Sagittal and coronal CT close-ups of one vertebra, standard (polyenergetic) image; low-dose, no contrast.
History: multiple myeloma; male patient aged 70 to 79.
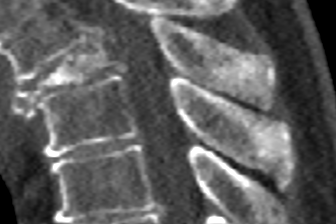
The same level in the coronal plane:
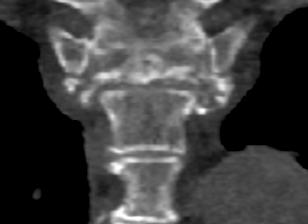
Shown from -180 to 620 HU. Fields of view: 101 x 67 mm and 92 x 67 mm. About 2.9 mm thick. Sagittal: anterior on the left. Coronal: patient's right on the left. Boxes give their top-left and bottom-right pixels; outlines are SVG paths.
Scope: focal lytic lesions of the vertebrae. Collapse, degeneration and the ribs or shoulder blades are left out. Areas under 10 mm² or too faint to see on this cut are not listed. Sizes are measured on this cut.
Region: thoracic spine.
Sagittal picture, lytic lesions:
No lytic lesion was outlined on this cut.
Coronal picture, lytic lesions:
No lytic lesion was outlined on this cut.